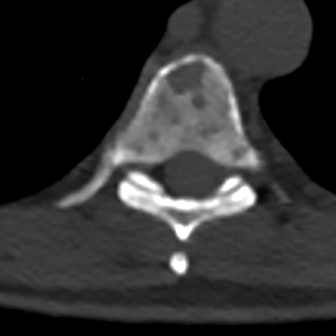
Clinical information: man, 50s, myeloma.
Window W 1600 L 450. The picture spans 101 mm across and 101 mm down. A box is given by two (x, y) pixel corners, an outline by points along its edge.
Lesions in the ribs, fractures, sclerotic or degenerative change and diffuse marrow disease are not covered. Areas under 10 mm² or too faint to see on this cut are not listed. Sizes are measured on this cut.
Transverse CT image centered on the spine, monoenergetic 40 keV image; unenhanced low-dose dual-energy scan.
The slice lies in the thoracic spine.
Vertebra: (118, 55)-(255, 239).
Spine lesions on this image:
| Label | Size on this cut | Position |
|---|---|---|
| focal lytic lesion | 12 x 8 mm | outline (195, 62) (203, 66) (199, 85) (175, 91) (168, 82) (167, 75) (185, 64) |